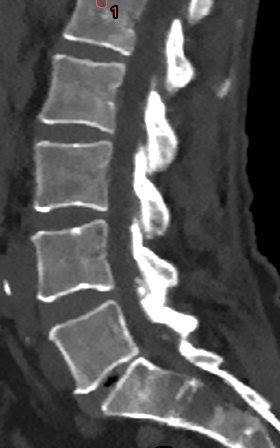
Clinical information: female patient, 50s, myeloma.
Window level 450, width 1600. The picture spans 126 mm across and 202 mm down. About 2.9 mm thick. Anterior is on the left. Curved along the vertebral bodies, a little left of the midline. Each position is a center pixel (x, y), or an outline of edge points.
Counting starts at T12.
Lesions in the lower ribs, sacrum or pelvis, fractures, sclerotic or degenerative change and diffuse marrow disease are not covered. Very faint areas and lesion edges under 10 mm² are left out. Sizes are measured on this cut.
Sagittal CT reformat of the spine, virtual monoenergetic reconstruction at 40 keV; unenhanced low-dose dual-energy scan.
Vertebrae in view: T12 to L5.
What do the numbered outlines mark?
1. Focal lytic lesion, partly visible, at center (101, 3).